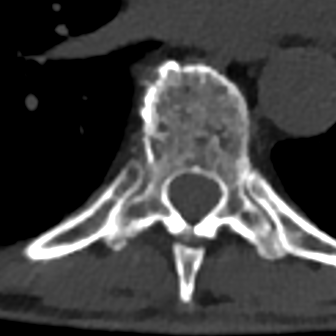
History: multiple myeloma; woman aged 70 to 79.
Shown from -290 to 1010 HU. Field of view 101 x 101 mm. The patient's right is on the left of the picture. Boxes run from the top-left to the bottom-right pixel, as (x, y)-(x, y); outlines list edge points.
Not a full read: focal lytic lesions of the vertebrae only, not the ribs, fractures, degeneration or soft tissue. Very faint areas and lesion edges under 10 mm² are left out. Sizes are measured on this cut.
Transverse CT image centered on the spine, 40 keV virtual monoenergetic image; low-dose technique without contrast.
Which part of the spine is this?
Region: thoracic spine.
Levels in the slice: T8 and T9.
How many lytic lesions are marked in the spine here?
Two focal lytic lesions.
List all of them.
- Focal lytic lesion, 6 mm, at (151, 139)-(161, 158).
- Focal lytic lesion, 6 mm, at (212, 130)-(227, 147).